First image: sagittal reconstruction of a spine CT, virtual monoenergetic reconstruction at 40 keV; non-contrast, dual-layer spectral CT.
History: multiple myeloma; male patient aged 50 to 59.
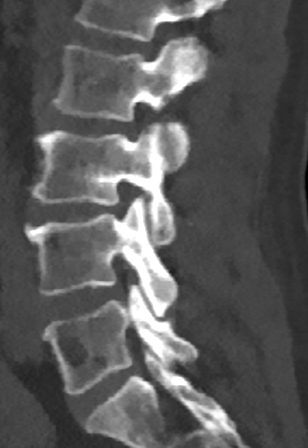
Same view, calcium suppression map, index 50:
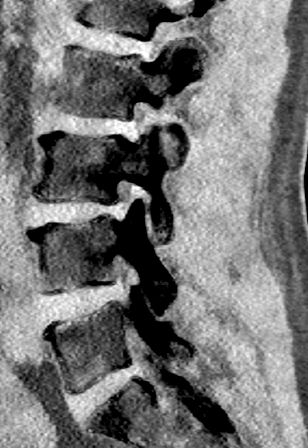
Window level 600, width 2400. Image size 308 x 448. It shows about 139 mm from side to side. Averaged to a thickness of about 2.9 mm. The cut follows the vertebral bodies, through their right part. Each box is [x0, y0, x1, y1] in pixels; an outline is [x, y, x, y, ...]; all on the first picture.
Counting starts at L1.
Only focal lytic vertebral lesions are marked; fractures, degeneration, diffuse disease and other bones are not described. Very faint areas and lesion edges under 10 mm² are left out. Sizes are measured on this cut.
Levels shown: L1 to L5.
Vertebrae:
L1: [75, 0, 216, 40]; L2: [54, 37, 205, 157]; L3: [32, 124, 174, 244]; L4: [26, 198, 176, 316]; L5: [43, 285, 196, 393]
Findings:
Partly shown focal lytic lesion, at [172, 0, 189, 4].
1.4 x 0.7 cm focal lytic lesion, in 2 parts (size of the first), [95, 72, 122, 86] and [73, 70, 93, 85].
2.7 x 1.2 cm focal lytic lesion, outline [60, 327, 67, 330, 69, 334, 77, 336, 87, 353, 102, 356, 105, 366, 95, 371, 91, 368, 92, 360, 85, 358, 84, 363, 74, 368, 65, 360, 58, 345, 58, 329].